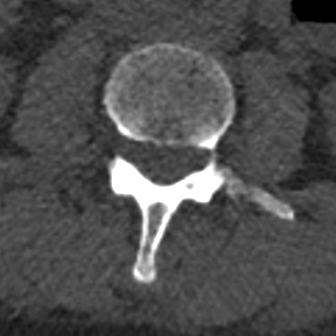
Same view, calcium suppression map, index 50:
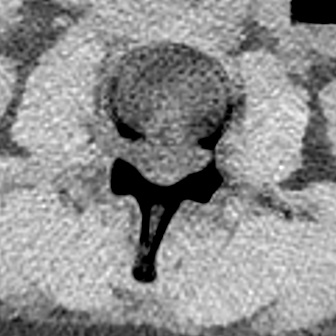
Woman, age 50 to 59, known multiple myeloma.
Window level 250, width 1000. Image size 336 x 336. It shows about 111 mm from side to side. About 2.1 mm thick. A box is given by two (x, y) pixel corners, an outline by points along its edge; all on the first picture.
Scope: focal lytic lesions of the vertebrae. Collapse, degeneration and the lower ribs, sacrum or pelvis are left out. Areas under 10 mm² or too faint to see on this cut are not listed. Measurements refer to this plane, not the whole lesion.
First image: axial CT of the spine, zoomed in, conventional reconstruction; unenhanced low-dose dual-energy scan.
Region: lumbar spine.
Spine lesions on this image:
No lytic lesion was outlined on this cut.